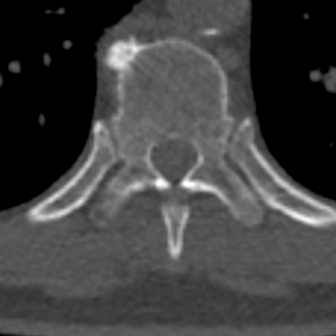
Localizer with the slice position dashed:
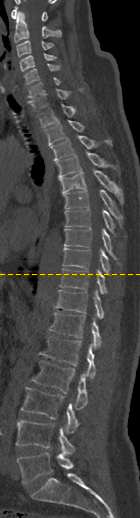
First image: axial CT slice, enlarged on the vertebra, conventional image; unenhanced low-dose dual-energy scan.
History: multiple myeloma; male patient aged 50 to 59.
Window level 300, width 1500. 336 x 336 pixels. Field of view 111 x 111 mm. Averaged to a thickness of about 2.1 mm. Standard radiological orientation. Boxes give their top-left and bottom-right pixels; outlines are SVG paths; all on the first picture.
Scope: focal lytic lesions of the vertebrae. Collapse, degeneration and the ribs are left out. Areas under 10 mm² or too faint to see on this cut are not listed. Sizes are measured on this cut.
Levels in the slice: T9 and T10.
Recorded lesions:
No lytic lesion is recorded on this cut.